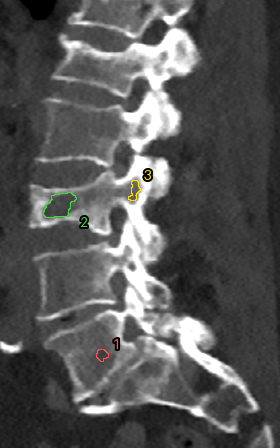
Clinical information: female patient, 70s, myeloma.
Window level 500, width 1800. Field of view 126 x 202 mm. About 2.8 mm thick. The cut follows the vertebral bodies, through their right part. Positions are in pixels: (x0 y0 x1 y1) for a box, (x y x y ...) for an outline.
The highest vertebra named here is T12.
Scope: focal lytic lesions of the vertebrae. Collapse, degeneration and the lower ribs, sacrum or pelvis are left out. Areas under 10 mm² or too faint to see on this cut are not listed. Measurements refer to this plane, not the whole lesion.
Sagittal CT reformat of the spine, monoenergetic 40 keV image; non-contrast, dual-layer spectral CT.
Vertebrae in view: T12 to L5.
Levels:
T12: (68 0 192 37)
L1: (53 30 196 137)
L2: (37 91 168 194)
L3: (30 154 163 259)
L4: (35 221 170 320)
L5: (45 288 213 400)
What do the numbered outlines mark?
1. Focal osteolytic lesion, 5 mm, at (97 350 107 360).
2. Focal osteolytic lesion, 16 mm, at (44 193 75 216).
3. Focal osteolytic lesion, 9 mm, at (129 181 139 199).